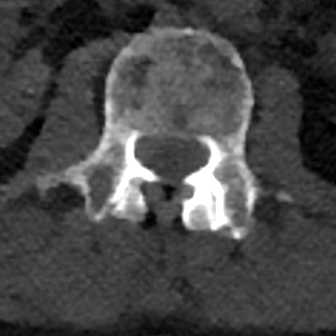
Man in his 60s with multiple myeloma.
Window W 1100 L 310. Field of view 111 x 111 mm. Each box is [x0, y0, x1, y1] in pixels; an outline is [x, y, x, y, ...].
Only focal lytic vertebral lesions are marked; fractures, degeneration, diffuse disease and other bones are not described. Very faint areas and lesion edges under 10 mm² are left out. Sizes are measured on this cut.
Axial CT of the spine, zoomed in, monoenergetic 40 keV image; low-dose technique without contrast.
Region: lumbar spine.
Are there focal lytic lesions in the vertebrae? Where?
11 mm focal lytic lesion, at [128, 59, 152, 86]. 6 mm focal lytic lesion, seen as 4 separate areas, of which the first was measured, [200, 42, 216, 57], [217, 56, 233, 69], [203, 79, 219, 88] and [222, 81, 233, 91].
In all, two focal lytic lesions on this image. Largest: 11 mm.